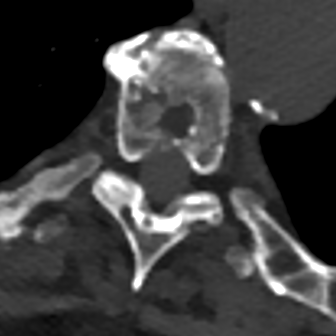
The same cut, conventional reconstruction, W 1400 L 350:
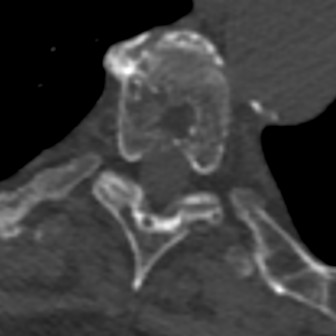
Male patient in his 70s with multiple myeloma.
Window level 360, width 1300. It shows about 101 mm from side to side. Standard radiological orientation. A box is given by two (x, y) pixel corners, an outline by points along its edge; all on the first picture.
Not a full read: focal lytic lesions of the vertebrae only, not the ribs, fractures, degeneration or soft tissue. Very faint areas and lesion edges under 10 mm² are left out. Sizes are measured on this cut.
Top picture: spine CT, axial close-up, monoenergetic 40 keV image; non-contrast, dual-layer spectral CT.
Thoracic spine.
The slice cuts parts of T5, T6 and T7.
Spine lesions on this image:
12 x 9 mm focal lytic lesion, in 3 parts (size of the first), (158, 103)-(193, 138), outline (144, 90) (152, 93) (161, 90) (166, 94) (166, 101) (163, 104) (153, 100) (147, 102) (140, 114) (136, 115) (126, 107) (130, 103) (136, 103) and (197, 152)-(209, 164). 5 x 3 mm focal lytic lesion, at (129, 139)-(144, 148).
Total: two focal lytic lesions. Largest: 12 x 9 mm.